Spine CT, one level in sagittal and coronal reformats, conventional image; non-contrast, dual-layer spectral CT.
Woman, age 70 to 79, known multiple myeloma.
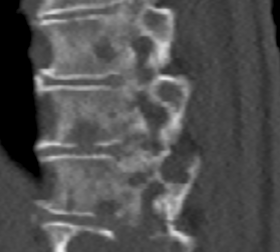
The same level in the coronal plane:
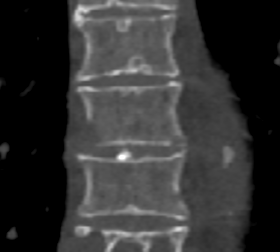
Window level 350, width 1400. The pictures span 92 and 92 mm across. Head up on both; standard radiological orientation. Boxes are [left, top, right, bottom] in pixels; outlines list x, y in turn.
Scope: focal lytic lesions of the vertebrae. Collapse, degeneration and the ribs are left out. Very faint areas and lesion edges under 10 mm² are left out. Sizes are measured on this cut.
Thoracic spine.
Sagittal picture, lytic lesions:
- Lytic lesion, 8 x 6 mm, at [93, 39, 113, 62].
- Lytic lesion, 9 x 7 mm, at [73, 122, 98, 142].
- Lytic lesion, 8 x 5 mm, at [96, 200, 117, 215].
- Lytic lesion, partly visible, at [70, 231, 163, 251].
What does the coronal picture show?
Lytic lesion, 7 x 5 mm, at [84, 123, 100, 144].
Lytic lesion, 4 x 4 mm, at [129, 121, 141, 133].
Lytic lesion, partly visible, seen as 3 separate areas, [87, 231, 104, 251], [150, 237, 172, 251] and [114, 243, 139, 251].
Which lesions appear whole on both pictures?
The lesion at [73, 122, 98, 142] (sagittal) is the one at [84, 123, 100, 144] (coronal): 8 mm front to back, 5 mm side to side, 7 mm tall.